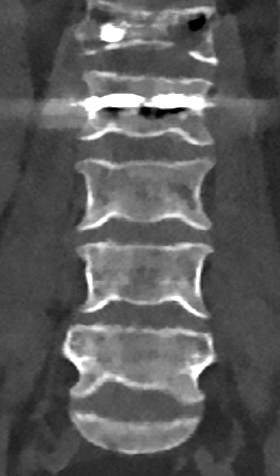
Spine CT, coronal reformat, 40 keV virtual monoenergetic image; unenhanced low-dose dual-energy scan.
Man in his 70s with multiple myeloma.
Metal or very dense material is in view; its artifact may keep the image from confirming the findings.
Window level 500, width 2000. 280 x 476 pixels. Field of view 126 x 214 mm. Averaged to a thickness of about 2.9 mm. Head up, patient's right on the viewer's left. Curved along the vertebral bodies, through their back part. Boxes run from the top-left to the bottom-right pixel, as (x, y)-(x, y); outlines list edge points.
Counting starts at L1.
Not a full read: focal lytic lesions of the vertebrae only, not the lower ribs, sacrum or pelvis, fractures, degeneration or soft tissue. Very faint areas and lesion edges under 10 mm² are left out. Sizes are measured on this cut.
Levels shown: L1 to L5.
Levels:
L1: (78, 0)-(217, 62); L2: (80, 71)-(212, 144); L3: (75, 159)-(210, 229); L4: (77, 244)-(212, 317); L5: (64, 325)-(214, 402)
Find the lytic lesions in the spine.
1.2 x 0.6 cm osteolytic lesion, at (179, 185)-(195, 208). 0.4 x 0.4 cm osteolytic lesion, at (198, 341)-(206, 349).
Summary: two osteolytic lesions. The largest measures 1.2 x 0.6 cm.